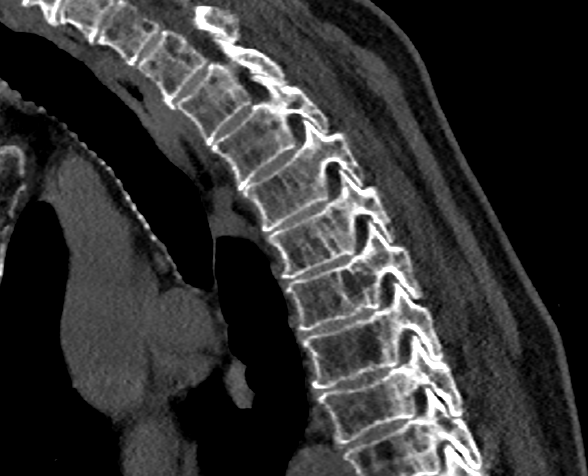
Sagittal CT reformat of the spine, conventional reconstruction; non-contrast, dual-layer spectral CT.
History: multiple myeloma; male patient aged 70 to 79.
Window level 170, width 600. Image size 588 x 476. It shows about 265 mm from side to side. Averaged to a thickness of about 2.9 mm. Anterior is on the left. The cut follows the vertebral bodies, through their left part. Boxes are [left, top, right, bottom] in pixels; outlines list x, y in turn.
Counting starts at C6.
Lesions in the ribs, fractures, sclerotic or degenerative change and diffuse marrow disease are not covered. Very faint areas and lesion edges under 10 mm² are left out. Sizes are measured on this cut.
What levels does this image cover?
Levels shown: C6 to T11.
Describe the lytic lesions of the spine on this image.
- Osteolytic lesion, 5 x 4 mm, at [142, 23, 151, 31].
- Osteolytic lesion, 15 x 7 mm, outline [169, 36, 175, 38, 179, 42, 175, 50, 178, 54, 187, 53, 190, 55, 189, 63, 181, 58, 173, 57, 167, 51, 165, 42].
- Osteolytic lesion, 10 x 5 mm, seen as 2 separate areas, of which the first was measured, [196, 113, 212, 130] and [226, 102, 234, 112].
- Osteolytic lesion, 20 x 12 mm, outline [236, 134, 244, 135, 244, 140, 240, 142, 240, 146, 247, 155, 250, 153, 250, 150, 255, 150, 260, 155, 260, 159, 254, 161, 252, 167, 248, 167, 245, 164, 242, 156, 237, 153, 233, 147, 226, 152, 222, 152, 219, 147, 221, 142].
- Osteolytic lesion, 6 x 4 mm, at [254, 125, 265, 135].
- Osteolytic lesion, 8 x 6 mm, seen as 2 separate areas, of which the first was measured, [268, 177, 286, 189] and [267, 196, 277, 206].
- Osteolytic lesion, 10 x 6 mm, seen as 4 separate areas, of which the first was measured, [289, 247, 305, 267], [304, 232, 322, 247], [332, 208, 342, 215] and [339, 219, 346, 230].
- Osteolytic lesion, 15 x 12 mm, seen as 3 separate areas, of which the first was measured, [341, 271, 372, 298], [302, 287, 327, 321] and [330, 294, 340, 308].
- Osteolytic lesion, 14 x 9 mm, at [324, 344, 345, 372].
- Osteolytic lesion, 19 x 11 mm, at [357, 323, 380, 362].
- Osteolytic lesion, 22 x 14 mm, outline [370, 391, 375, 394, 377, 401, 381, 404, 381, 412, 383, 415, 372, 422, 366, 423, 362, 423, 352, 418, 349, 421, 351, 430, 346, 431, 339, 421, 339, 414, 335, 410, 335, 406, 338, 405, 346, 408, 349, 412, 347, 417, 351, 418, 355, 412, 363, 412, 365, 410, 367, 407, 365, 401, 367, 399, 367, 394].
- Osteolytic lesion, partly visible, outline [382, 441, 388, 441, 396, 450, 396, 455, 392, 460, 392, 463, 398, 467, 398, 471, 393, 475, 367, 475, 364, 472, 365, 469, 361, 465, 358, 455, 365, 451, 370, 457, 370, 469, 374, 474, 378, 474, 389, 462, 378, 457, 376, 445].
- Osteolytic lesion, 11 x 6 mm, at [405, 427, 421, 450].